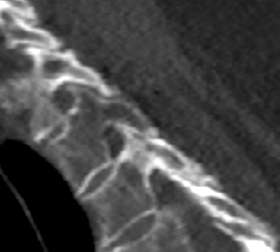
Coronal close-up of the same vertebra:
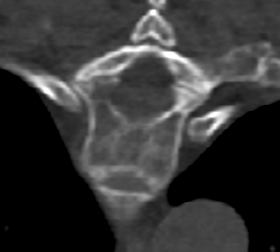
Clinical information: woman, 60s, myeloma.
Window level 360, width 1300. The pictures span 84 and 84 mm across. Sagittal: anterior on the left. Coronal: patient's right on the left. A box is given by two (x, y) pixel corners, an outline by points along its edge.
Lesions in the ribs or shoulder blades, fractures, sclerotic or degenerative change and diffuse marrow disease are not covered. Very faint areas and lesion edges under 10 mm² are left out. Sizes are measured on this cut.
Two enlarged CT reformats of a vertebra, sagittal then coronal, standard (polyenergetic) image; low-dose, no contrast.
Cervical and thoracic spine.
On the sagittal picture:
0.7 x 0.6 cm focal osteolytic lesion, outline (70, 158) (88, 161) (90, 167) (87, 173) (77, 178) (72, 172).
1.6 x 0.9 cm focal osteolytic lesion, outline (83, 95) (93, 101) (97, 119) (101, 122) (94, 128) (98, 144) (95, 148) (77, 144) (70, 136) (72, 119) (82, 114).
0.6 x 0.3 cm focal osteolytic lesion, at (104, 105)-(125, 116).
0.7 x 0.5 cm focal osteolytic lesion, outline (124, 163) (136, 165) (141, 175) (139, 181) (134, 184) (127, 181) (120, 172) (120, 167).
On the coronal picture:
1.5 x 0.7 cm focal osteolytic lesion, outline (98, 86) (110, 87) (107, 108) (116, 123) (109, 132) (101, 135) (95, 133) (95, 103) (92, 99) (92, 91).
0.5 x 0.4 cm focal osteolytic lesion, in 2 parts (size of the first), (92, 152)-(107, 165) and (152, 160)-(164, 175).
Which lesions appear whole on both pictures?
Sagittal (70, 95)-(101, 148) matches coronal (92, 86)-(116, 135).